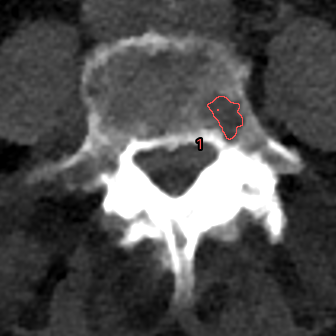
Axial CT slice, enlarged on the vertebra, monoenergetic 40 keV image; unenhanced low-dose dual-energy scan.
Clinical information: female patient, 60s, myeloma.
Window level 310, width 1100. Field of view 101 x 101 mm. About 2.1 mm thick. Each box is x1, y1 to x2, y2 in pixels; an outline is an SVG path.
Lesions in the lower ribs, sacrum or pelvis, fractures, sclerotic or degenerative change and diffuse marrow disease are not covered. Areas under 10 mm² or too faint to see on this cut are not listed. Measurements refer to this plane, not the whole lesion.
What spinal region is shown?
Lumbar spine.
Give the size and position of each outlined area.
1. 13 mm lytic lesion, outline M219 97L238 105L236 112L241 118V124L235 127L234 134L229 138L208 105Z.